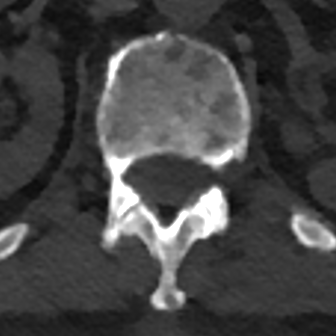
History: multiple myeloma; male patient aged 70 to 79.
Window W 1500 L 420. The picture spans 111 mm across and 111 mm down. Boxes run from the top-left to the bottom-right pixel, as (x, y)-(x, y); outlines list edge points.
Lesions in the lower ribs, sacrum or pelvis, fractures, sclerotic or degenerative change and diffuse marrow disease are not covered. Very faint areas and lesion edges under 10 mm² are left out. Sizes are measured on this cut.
Spine CT, axial close-up, monoenergetic 40 keV image; low-dose technique without contrast.
Thoracic and lumbar spine.
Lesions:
10 by 6 mm osteolytic lesion, in 2 parts (size of the first), outline (204, 53) (210, 60) (205, 66) (205, 74) (198, 80) (186, 74) (186, 70) (199, 55) and (165, 41)-(184, 60).
5 by 4 mm osteolytic lesion, at (213, 100)-(226, 113).